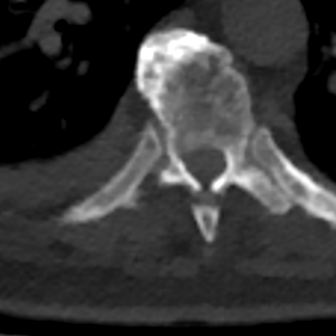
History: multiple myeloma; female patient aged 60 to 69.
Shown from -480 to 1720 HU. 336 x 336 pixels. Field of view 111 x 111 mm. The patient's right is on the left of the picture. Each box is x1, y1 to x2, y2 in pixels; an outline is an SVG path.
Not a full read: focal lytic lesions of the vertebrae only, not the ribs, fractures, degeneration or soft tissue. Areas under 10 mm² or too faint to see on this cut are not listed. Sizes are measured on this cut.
Spine CT, axial close-up, monoenergetic 40 keV image; low-dose technique without contrast.
Thoracic spine.
Vertebra: x1=130 y1=29 x2=291 y2=214.
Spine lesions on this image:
| Finding | Size | Location |
|---|---|---|
| osteolytic lesion | 15 x 11 mm | in 3 parts (size of the first), outline M210 55L217 60V73L208 86V94L202 95L203 89L199 86L188 91L179 78L180 73L186 68L189 75L199 80L203 71L209 67Z, x1=194 y1=100 x2=207 y2=110 and x1=216 y1=127 x2=231 y2=134 |